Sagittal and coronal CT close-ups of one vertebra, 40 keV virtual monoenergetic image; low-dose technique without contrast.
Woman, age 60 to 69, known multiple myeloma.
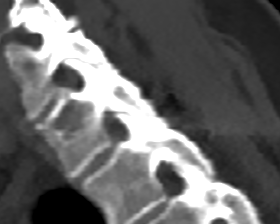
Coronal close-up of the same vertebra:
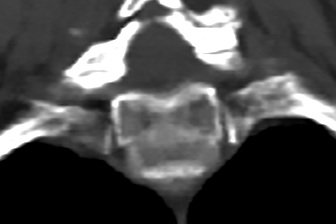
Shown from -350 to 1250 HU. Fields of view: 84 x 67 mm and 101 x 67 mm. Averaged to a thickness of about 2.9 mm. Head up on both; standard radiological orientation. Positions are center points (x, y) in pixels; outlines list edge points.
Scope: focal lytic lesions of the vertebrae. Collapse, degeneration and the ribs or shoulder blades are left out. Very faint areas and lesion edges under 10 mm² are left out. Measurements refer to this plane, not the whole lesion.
The pictures show the cervical and thoracic spine.
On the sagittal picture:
4 x 3 mm lytic lesion, at center (28, 66).
9 x 7 mm lytic lesion, at center (67, 118).
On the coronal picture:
7 x 5 mm lytic lesion, at center (143, 119).
10 x 9 mm lytic lesion, at center (199, 113).
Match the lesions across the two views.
Sagittal center (67, 118) matches coronal center (199, 113).